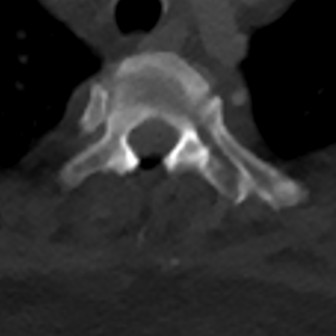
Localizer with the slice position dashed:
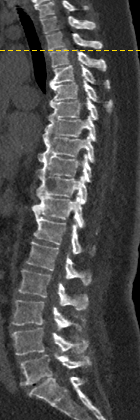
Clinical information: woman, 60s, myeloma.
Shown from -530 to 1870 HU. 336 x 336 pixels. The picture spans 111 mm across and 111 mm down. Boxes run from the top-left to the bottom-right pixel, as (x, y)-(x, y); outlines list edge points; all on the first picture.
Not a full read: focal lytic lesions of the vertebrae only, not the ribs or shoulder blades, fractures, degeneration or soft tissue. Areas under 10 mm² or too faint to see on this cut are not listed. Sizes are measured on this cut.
Top picture: spine CT, axial close-up, virtual monoenergetic reconstruction at 40 keV; low-dose, no contrast.
The slice cuts parts of T2 and T3.
Vertebra: (61, 100)-(246, 202).
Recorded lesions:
No lytic lesion was outlined on this cut.